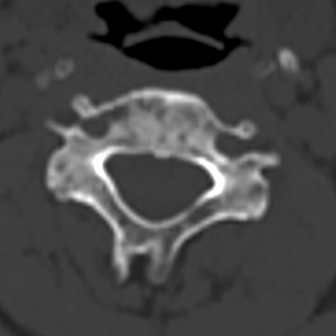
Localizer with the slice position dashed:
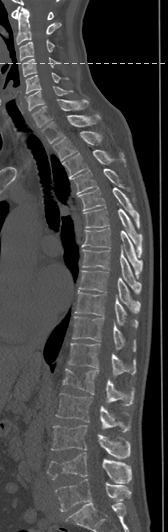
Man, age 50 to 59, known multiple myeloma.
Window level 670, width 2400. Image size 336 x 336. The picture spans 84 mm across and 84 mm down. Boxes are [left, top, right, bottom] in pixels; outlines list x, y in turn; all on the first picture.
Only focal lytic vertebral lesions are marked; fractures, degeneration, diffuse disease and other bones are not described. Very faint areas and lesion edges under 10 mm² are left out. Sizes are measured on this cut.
Top picture: axial CT of the spine, zoomed in, virtual monoenergetic reconstruction at 40 keV; low-dose technique without contrast.
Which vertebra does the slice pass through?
This is C4.
C4 lies at [47, 87, 278, 278].
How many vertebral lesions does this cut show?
Two osteolytic lesions.
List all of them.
0.8 x 0.3 cm osteolytic lesion, at [97, 106, 128, 120].
0.7 x 0.3 cm osteolytic lesion, at [188, 203, 209, 223].